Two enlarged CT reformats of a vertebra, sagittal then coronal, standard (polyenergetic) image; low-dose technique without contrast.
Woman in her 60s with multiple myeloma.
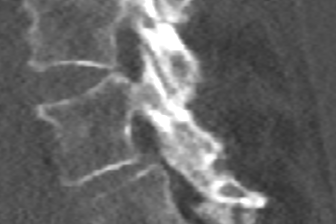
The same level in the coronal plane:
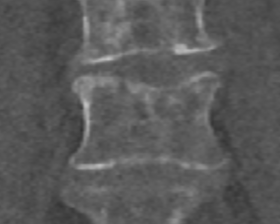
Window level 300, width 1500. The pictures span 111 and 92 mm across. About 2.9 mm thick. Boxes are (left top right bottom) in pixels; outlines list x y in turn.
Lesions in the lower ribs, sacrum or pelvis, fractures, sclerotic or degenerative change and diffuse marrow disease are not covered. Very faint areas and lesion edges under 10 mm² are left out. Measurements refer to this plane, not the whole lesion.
The pictures show the lumbar spine.
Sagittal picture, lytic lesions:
[{"label": "focal osteolytic lesion", "size": "partly visible", "location": "outline (59 0 66 6 74 4 92 31 92 46 85 58 68 56 69 48 66 40 72 35 70 29 62 31 53 24 45 28 39 25 42 15 49 12)", "density": "mean about 50 HU"},
{"label": "focal osteolytic lesion", "size": "26 by 21 mm", "location": "outline (115 88 121 89 124 95 124 113 117 127 107 127 107 138 112 142 112 146 106 158 96 152 95 141 90 137 90 127 93 123 91 115 62 122 49 114 54 109 63 112 72 105 94 102)", "density": "mean about 70 HU"}]
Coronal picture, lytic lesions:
[{"label": "focal osteolytic lesion", "size": "partly visible", "location": "seen as 3 separate areas, (175 0 198 44), (134 24 159 47) and (134 4 153 18)", "density": "mean about 60 HU"},
{"label": "focal osteolytic lesion", "size": "19 by 9 mm", "location": "(89 90 116 147)", "density": "mean about 70 HU"},
{"label": "focal osteolytic lesion", "size": "6 by 3 mm", "location": "(134 101 147 119)"},
{"label": "focal osteolytic lesion", "size": "8 by 6 mm", "location": "seen as 2 separate areas, of which the first was measured, (180 94 201 118) and (154 99 176 117)"}]
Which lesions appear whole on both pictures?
Sagittal (49 88 124 158) matches coronal (89 90 116 147); AP 25 mm, transverse 9 mm, craniocaudal 23 mm.